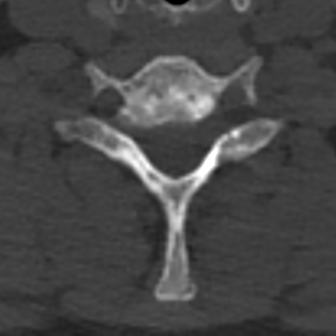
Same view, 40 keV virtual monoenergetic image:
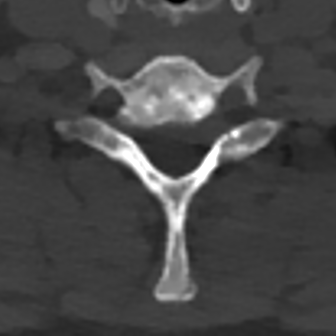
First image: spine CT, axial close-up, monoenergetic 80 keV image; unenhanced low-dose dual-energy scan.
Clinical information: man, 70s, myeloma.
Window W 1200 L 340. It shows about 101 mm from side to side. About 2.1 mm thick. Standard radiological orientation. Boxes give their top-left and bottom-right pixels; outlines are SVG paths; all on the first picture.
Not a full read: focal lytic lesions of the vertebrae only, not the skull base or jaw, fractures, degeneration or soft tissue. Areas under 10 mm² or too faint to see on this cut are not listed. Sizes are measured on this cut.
Cervical spine.
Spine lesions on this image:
No lytic lesion was outlined on this cut.